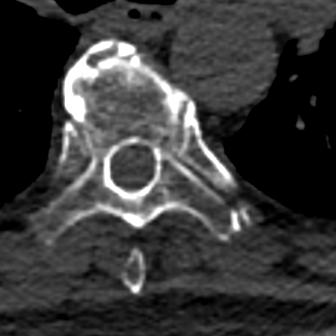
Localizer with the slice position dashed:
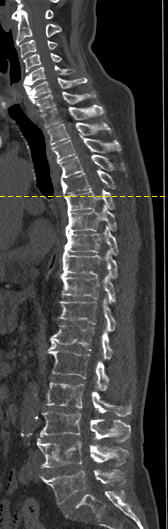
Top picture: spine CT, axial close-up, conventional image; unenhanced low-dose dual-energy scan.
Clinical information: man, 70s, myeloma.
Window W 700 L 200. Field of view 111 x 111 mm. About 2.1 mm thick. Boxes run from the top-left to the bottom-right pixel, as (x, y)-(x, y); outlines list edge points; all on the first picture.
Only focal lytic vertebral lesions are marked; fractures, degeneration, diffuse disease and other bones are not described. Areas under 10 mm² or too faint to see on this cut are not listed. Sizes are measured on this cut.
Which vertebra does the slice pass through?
The slice cuts parts of T5 and T6.
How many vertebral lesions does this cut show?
One osteolytic lesion.
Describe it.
Osteolytic lesion, 12 x 4 mm, at (119, 125)-(153, 138).